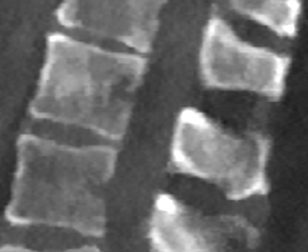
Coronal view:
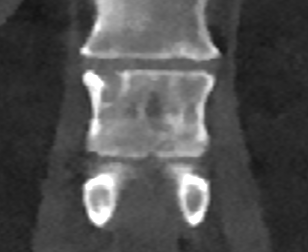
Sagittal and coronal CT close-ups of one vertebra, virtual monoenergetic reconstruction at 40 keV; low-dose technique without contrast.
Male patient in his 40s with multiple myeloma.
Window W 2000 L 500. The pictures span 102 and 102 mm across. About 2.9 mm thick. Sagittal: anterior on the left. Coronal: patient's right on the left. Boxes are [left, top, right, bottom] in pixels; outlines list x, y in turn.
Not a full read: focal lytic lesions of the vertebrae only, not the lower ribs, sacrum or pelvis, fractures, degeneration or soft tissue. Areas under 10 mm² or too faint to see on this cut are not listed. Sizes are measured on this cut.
Thoracic and lumbar spine.
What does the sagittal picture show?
Focal osteolytic lesion, 10 by 7 mm, at [108, 77, 130, 100].
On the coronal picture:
Focal osteolytic lesion, 7 by 5 mm, at [145, 96, 162, 116].
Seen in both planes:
The lesion at [108, 77, 130, 100] (sagittal) is the one at [145, 96, 162, 116] (coronal): 7 mm front to back, 6 mm side to side, 8 mm tall.